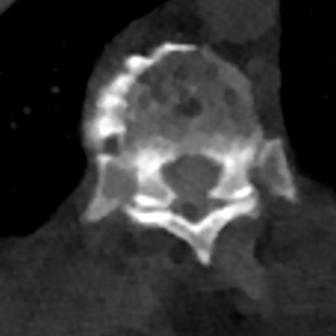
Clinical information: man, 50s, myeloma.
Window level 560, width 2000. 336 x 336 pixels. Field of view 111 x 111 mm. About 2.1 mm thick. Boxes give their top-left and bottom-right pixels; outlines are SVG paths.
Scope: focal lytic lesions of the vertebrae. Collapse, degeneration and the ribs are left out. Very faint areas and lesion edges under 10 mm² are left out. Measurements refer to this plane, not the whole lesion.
Spine CT, axial close-up, 40 keV virtual monoenergetic image; non-contrast, dual-layer spectral CT.
The slice lies in the thoracic spine.
The slice cuts parts of T10 and T11.
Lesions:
[{"label": "lytic lesion", "size": "11 x 6 mm", "location": "outline M146 71L153 82L158 74L161 76L159 85L164 97L162 100L153 95V87L148 82L138 80Z"},
{"label": "lytic lesion", "size": "8 x 5 mm", "location": "x1=177 y1=98 x2=199 y2=115"},
{"label": "lytic lesion", "size": "5 x 4 mm", "location": "x1=206 y1=64 x2=217 y2=79"},
{"label": "lytic lesion", "size": "6 x 4 mm", "location": "x1=224 y1=89 x2=235 y2=105"}]